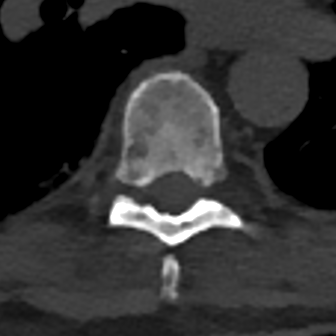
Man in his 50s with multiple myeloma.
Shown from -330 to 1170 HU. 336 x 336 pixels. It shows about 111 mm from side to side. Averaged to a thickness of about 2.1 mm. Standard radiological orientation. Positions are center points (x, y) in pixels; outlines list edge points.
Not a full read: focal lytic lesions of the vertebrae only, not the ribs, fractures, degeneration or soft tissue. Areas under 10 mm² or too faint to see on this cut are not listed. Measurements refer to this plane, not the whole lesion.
Spine CT, axial close-up, monoenergetic 40 keV image; unenhanced low-dose dual-energy scan.
Thoracic spine.
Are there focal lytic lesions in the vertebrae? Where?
| Label | Size on this cut | Position |
|---|---|---|
| focal lytic lesion | 7 x 5 mm | center (137, 150) |